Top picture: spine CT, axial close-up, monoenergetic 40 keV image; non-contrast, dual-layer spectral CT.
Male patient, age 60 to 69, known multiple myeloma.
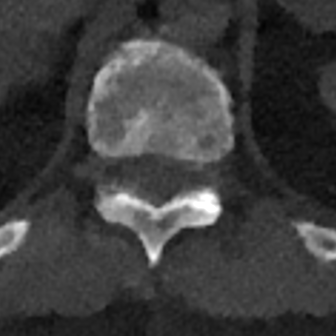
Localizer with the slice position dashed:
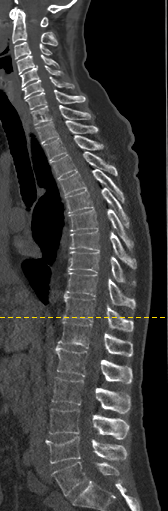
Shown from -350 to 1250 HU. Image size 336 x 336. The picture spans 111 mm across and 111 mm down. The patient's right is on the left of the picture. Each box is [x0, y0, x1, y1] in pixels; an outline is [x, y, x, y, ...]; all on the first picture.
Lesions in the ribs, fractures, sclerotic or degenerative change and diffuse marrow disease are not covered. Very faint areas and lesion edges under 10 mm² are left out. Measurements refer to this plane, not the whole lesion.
This is T11.
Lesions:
No lytic lesion is recorded on this cut.